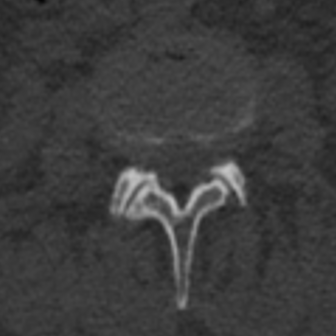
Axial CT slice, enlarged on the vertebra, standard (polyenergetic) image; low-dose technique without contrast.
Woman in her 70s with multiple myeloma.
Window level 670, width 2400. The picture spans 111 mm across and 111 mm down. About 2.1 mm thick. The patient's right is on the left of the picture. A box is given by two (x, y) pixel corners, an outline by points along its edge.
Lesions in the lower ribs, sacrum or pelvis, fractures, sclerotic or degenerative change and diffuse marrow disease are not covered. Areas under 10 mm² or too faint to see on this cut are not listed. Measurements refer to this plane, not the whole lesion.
Lumbar spine.
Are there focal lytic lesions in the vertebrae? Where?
No lytic lesion was outlined on this cut.